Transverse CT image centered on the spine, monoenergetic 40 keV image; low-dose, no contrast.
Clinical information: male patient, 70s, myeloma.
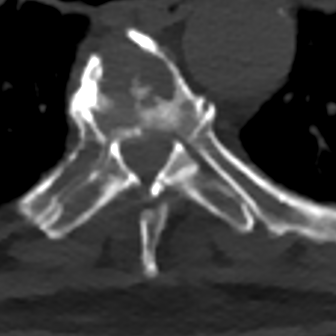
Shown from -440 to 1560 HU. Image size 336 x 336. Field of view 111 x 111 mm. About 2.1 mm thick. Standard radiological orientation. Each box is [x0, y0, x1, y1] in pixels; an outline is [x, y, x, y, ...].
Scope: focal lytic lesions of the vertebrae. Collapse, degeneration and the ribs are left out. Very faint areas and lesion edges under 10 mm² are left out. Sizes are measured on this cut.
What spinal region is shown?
Region: thoracic spine.
Levels in the slice: T5 and T6.
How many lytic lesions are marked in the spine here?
One focal osteolytic lesion.
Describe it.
2.8 x 2.0 cm focal osteolytic lesion, outline [110, 40, 129, 40, 149, 57, 162, 61, 172, 77, 172, 97, 147, 98, 152, 85, 137, 76, 131, 80, 128, 89, 130, 107, 121, 107, 109, 93, 103, 92, 105, 48].